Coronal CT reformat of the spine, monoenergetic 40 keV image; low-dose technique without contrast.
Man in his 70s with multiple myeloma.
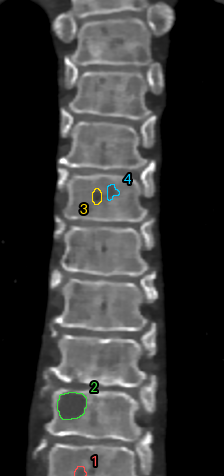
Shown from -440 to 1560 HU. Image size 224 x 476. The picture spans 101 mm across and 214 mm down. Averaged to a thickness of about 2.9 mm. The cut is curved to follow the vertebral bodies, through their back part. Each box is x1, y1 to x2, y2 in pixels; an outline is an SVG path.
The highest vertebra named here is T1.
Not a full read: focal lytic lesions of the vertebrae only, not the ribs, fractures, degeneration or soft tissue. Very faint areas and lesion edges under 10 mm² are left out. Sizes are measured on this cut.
Levels shown: T1 to T10.
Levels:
T1: x1=71 y1=0 x2=146 y2=16
T2: x1=72 y1=19 x2=150 y2=65
T3: x1=69 y1=71 x2=148 y2=119
T4: x1=63 y1=121 x2=145 y2=168
T5: x1=63 y1=175 x2=146 y2=222
T6: x1=60 y1=227 x2=148 y2=275
T7: x1=56 y1=279 x2=146 y2=330
T8: x1=52 y1=335 x2=144 y2=387
T9: x1=45 y1=389 x2=140 y2=441
T10: x1=47 y1=445 x2=135 y2=475
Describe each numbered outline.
1. Partly shown focal lytic lesion, at x1=75 y1=467 x2=85 y2=475.
2. 1.4 x 1.1 cm focal lytic lesion, at x1=58 y1=393 x2=85 y2=418.
3. 0.7 x 0.3 cm focal lytic lesion, at x1=93 y1=189 x2=100 y2=203.
4. 0.7 x 0.5 cm focal lytic lesion, at x1=108 y1=185 x2=118 y2=199.